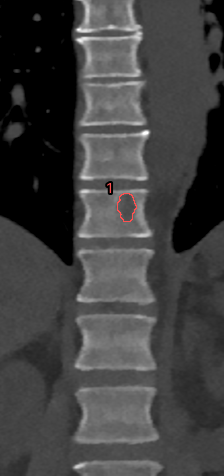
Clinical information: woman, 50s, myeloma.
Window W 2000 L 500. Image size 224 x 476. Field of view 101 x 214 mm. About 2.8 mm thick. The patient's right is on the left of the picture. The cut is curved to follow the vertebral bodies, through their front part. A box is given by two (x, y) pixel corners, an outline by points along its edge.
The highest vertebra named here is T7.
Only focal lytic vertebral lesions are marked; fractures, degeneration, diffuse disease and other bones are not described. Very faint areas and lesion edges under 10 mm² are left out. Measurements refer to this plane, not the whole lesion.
Coronal CT reformat of the spine, virtual monoenergetic reconstruction at 40 keV; low-dose technique without contrast.
Vertebrae in view: T7 to L3.
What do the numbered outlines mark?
1. 12 x 8 mm focal osteolytic lesion, outline (124, 194) (131, 196) (135, 206) (129, 220) (124, 220) (118, 209) (118, 203) (121, 200) (120, 197).